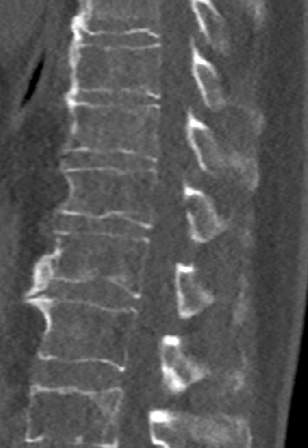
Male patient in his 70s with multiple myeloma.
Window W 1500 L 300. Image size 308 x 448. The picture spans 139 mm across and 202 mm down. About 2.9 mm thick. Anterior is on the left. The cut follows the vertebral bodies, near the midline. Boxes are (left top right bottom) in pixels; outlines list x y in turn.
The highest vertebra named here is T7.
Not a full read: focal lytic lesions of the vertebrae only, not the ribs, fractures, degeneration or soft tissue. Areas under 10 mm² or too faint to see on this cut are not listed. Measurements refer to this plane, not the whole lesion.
Spine CT, sagittal reformat, conventional image; unenhanced low-dose dual-energy scan.
The image shows T7 to L2.
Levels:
T7: (243 0 263 20)
T8: (74 0 229 52)
T9: (68 19 261 130)
T10: (63 96 257 186)
T11: (57 165 247 242)
T12: (31 231 246 318)
L1: (27 296 244 393)
L2: (24 383 250 447)
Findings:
19 by 13 mm lytic lesion, at (78 47 107 87). 9 by 7 mm lytic lesion, at (121 66 136 84). 7 by 4 mm lytic lesion, at (78 108 88 122). 9 by 5 mm lytic lesion, at (82 172 96 190). 12 by 9 mm lytic lesion, at (95 248 116 274). 35 by 22 mm lytic lesion, in 2 parts (size of the first), outline (38 393 74 393 89 399 95 405 92 414 101 414 92 421 100 428 101 438 87 442 82 434 57 438 48 431 34 433 30 409) and (106 430 115 440). Lytic lesion, partly shown, at (186 438 194 447).
Summary: seven lytic lesions.